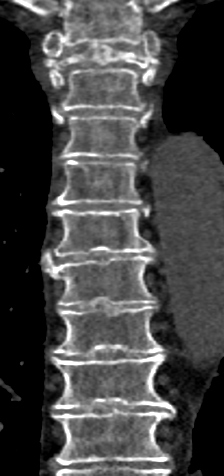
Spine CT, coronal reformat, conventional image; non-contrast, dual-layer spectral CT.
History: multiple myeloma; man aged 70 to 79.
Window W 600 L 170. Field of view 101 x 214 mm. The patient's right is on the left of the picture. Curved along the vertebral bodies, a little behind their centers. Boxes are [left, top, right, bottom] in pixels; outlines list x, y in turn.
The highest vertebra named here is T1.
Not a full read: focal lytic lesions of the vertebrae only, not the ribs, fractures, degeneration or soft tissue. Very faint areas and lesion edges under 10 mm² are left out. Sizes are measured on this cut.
Levels shown: T1 to T11.
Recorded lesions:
14 x 6 mm lytic lesion, at [71, 168, 85, 197]; about 50 HU inside. Lytic lesion, 12 x 6 mm, at [115, 317, 127, 342]; about 50 HU inside.
In all, two lytic lesions on this image. The largest measures 14 x 6 mm.